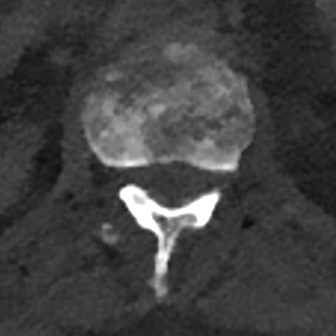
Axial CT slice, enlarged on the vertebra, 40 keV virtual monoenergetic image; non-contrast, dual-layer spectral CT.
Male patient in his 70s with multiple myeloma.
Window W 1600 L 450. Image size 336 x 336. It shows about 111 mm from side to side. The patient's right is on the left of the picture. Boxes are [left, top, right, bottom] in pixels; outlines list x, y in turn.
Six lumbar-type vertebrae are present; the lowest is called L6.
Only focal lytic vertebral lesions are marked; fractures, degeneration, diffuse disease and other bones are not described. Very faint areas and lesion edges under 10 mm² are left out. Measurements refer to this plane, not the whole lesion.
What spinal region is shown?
Lumbar spine.
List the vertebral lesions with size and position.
- 7 x 4 mm focal lytic lesion, in 2 parts (size of the first), [221, 106, 240, 118] and [206, 119, 221, 129].